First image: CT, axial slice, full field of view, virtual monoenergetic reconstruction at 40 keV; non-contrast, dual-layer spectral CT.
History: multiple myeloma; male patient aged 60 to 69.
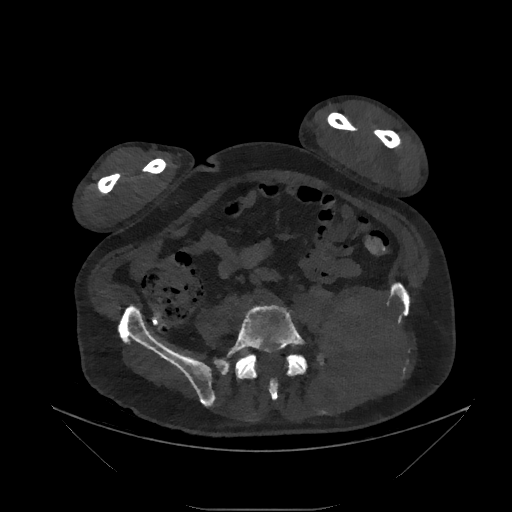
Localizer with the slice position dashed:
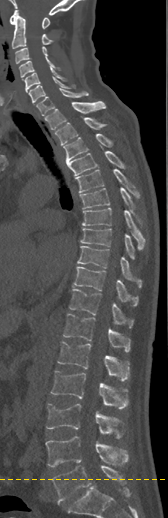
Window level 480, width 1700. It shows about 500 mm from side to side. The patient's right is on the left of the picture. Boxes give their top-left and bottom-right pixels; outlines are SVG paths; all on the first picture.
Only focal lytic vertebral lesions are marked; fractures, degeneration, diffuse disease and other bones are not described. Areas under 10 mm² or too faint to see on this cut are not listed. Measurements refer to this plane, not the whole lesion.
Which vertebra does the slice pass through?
This is L5.
L5 lies at x1=227 y1=306 x2=303 y2=398.
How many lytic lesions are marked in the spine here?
One focal lytic lesion.
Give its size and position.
- 22 mm focal lytic lesion, in 2 parts (size of the first), x1=260 y1=333 x2=281 y2=349 and x1=269 y1=312 x2=281 y2=323.